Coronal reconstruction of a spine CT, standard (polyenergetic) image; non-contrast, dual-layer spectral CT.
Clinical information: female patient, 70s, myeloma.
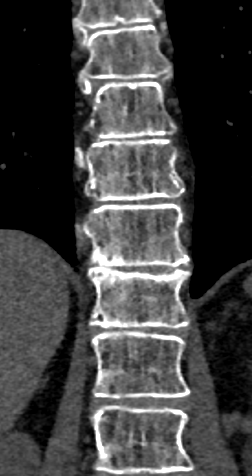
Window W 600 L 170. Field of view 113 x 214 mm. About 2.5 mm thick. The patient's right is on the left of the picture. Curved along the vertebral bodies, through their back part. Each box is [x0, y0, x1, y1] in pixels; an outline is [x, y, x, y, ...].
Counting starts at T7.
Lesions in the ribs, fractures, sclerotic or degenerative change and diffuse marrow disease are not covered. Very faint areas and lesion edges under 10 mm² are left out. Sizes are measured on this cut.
The image shows T7 to L2.
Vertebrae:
T7: [78, 0, 157, 26]
T8: [83, 25, 167, 77]
T9: [89, 82, 176, 137]
T10: [85, 139, 185, 200]
T11: [83, 205, 189, 265]
T12: [87, 268, 189, 327]
L1: [93, 332, 189, 398]
L2: [92, 406, 193, 473]
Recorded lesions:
Lytic lesion, 5 x 4 mm, at [91, 66, 99, 74].
Lytic lesion, 8 x 3 mm, at [94, 114, 101, 131].
Lytic lesion, 6 x 4 mm, at [94, 159, 102, 171].
Lytic lesion, 8 x 3 mm, at [144, 175, 152, 190].
Lytic lesion, 4 x 3 mm, at [107, 425, 113, 433].